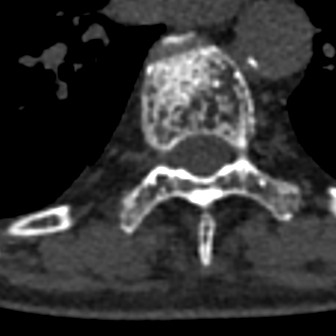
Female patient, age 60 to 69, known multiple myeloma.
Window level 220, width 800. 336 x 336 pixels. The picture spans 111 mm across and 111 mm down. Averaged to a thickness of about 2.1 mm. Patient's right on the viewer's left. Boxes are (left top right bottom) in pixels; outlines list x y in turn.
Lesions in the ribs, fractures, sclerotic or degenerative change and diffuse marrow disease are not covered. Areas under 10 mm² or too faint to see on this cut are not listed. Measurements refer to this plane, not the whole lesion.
Spine CT, axial close-up, standard (polyenergetic) image; low-dose, no contrast.
Thoracic spine.
Vertebra: (121 46 297 231).
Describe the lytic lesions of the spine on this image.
Lytic lesion, 21 mm, seen as 3 separate areas, of which the first was measured, outline (210 62 218 69 232 67 235 79 233 89 238 100 238 118 233 122 224 122 220 119 220 116 228 114 233 106 225 95 217 92 221 86 221 82 214 77 218 69 213 68), outline (201 91 208 96 213 96 218 105 215 122 209 128 202 125 207 117 206 102 202 99 198 110 190 107 192 100) and (180 112 188 125).